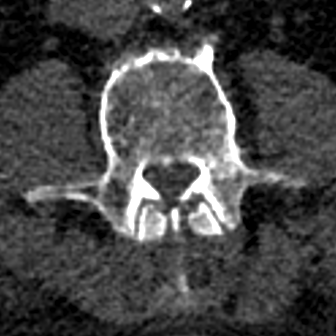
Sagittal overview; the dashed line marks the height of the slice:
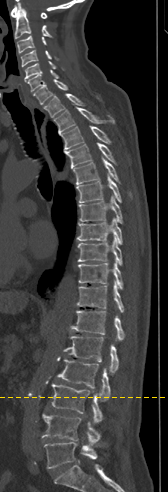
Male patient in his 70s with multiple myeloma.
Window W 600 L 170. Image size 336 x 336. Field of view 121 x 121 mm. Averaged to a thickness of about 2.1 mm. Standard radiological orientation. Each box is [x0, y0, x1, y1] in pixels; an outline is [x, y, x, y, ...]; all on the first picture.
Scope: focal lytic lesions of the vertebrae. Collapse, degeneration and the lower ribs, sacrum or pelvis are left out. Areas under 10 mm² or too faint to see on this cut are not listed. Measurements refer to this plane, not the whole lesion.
First image: spine CT, axial close-up, conventional image; low-dose technique without contrast.
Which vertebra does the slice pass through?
Levels in the slice: L2 and L3.
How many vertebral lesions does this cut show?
Three focal lytic lesions.
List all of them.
1.1 x 0.7 cm focal lytic lesion, outline [113, 180, 117, 181, 120, 187, 125, 190, 125, 205, 120, 208, 110, 206, 107, 197, 110, 191, 110, 181].
1.5 x 0.7 cm focal lytic lesion, in 2 parts (size of the first), outline [116, 89, 118, 93, 128, 95, 130, 114, 124, 125, 120, 125, 112, 131, 110, 127, 115, 122, 110, 111, 118, 102, 115, 94] and outline [136, 126, 144, 135, 139, 138, 127, 154, 123, 152, 119, 154, 115, 148, 115, 141, 119, 140, 122, 145, 127, 145, 129, 142, 123, 134, 127, 129].
1.1 x 0.8 cm focal lytic lesion, outline [203, 91, 211, 91, 215, 97, 212, 104, 214, 106, 219, 104, 223, 107, 210, 112, 202, 111, 194, 103, 194, 100].